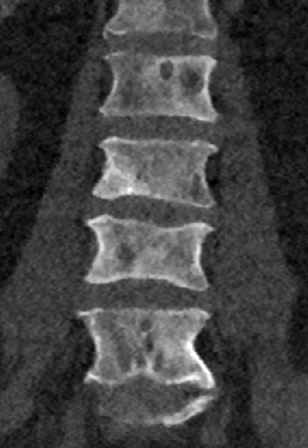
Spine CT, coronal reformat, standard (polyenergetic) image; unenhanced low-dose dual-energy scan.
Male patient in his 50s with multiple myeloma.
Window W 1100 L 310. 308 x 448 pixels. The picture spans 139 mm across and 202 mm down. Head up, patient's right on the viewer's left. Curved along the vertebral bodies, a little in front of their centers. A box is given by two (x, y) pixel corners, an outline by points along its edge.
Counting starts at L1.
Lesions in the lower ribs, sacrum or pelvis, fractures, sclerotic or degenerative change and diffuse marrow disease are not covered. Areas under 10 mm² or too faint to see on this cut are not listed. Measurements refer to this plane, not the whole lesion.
Vertebrae in view: L1 to L5.
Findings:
Lytic lesion, 14 x 9 mm, outline (128, 80) (131, 81) (132, 85) (131, 93) (137, 97) (137, 100) (142, 104) (141, 107) (135, 107) (132, 104) (128, 107) (123, 107) (121, 104) (123, 101) (123, 95) (121, 93) (123, 90) (128, 91) (130, 89) (126, 86); attenuation near 40 HU. 8 x 6 mm lytic lesion, at (160, 64)-(172, 79). 12 x 9 mm lytic lesion, at (180, 69)-(200, 94); attenuation near 40 HU. Lytic lesion, 11 x 6 mm, at (190, 176)-(202, 199). 13 x 8 mm lytic lesion, at (119, 243)-(135, 270); attenuation near 90 HU. Lytic lesion, 18 x 14 mm, outline (117, 337) (121, 337) (122, 346) (126, 352) (140, 349) (146, 340) (150, 341) (152, 349) (150, 351) (140, 351) (144, 358) (144, 362) (139, 366) (136, 359) (131, 357) (128, 359) (126, 367) (122, 367) (121, 364) (127, 359) (127, 356) (124, 355) (121, 359) (117, 357) (118, 353) (115, 351); attenuation near 100 HU.
Summary: six lytic lesions. The largest measures 18 x 14 mm.